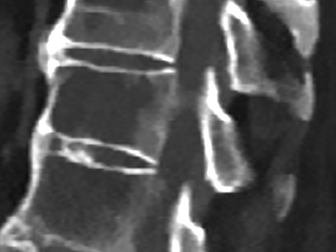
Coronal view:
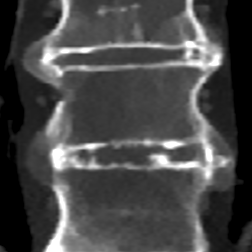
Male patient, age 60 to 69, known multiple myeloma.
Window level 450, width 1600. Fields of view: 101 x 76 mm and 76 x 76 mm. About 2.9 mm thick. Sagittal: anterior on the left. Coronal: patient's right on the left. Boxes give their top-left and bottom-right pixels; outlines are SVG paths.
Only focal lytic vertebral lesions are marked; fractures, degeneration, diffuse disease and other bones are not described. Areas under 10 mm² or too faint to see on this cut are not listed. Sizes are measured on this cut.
Two enlarged CT reformats of a vertebra, sagittal then coronal, 40 keV virtual monoenergetic image; low-dose technique without contrast.
Region: thoracic and lumbar spine.
Centered on T11. Neighbors in view: T9, T10, T12 and L1.
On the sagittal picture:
Partly shown focal osteolytic lesion, at x1=85 y1=0 x2=143 y2=9.
33 x 22 mm focal osteolytic lesion, outline M71 66L119 73L127 86L138 84L141 75L149 80L155 92L136 115L139 125L132 132L131 143L68 135L52 126L55 98L71 76Z.
32 x 22 mm focal osteolytic lesion, outline M49 156L135 176L129 180L124 198L102 202L99 208L85 212L83 226L77 233L59 232L32 207Z.
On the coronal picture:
- Partly shown focal osteolytic lesion, in 2 parts, x1=140 y1=0 x2=185 y2=40 and x1=72 y1=0 x2=114 y2=19.
- 45 x 23 mm focal osteolytic lesion, outline M179 67L200 72L189 84L183 113L190 135L161 138L145 126L142 138L131 134L116 140L69 141L72 112L63 98L66 72L75 71L80 78L87 71Z.
- Partly shown focal osteolytic lesion, outline M71 169L189 172L191 184L176 180L175 199L191 230L185 236L191 251L171 250L168 245L161 251H138L134 211L129 203L117 199L113 205L109 199L100 204L96 225L85 193L78 190L73 195L63 178Z.
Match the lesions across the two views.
Sagittal x1=52 y1=66 x2=155 y2=143 matches coronal x1=63 y1=67 x2=200 y2=142; AP 31 mm, transverse 41 mm, craniocaudal 23 mm.